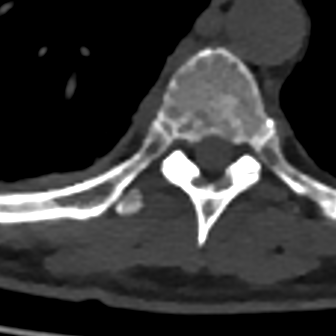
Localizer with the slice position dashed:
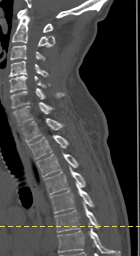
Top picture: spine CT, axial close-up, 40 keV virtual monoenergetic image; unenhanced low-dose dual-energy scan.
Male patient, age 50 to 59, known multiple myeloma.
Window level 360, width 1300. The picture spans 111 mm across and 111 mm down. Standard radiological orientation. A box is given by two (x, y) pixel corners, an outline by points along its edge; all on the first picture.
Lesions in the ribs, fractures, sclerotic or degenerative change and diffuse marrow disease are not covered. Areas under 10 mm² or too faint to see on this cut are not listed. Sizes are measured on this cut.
Levels in the slice: T6 and T7.
Recorded lesions:
[{"label": "focal osteolytic lesion", "size": "0.5 x 0.4 cm", "location": "(169, 107)-(180, 120)"}]